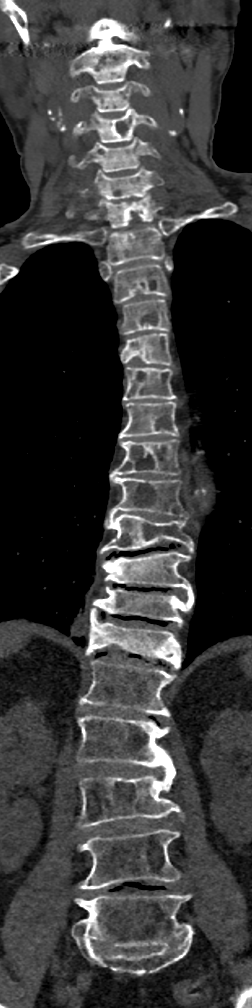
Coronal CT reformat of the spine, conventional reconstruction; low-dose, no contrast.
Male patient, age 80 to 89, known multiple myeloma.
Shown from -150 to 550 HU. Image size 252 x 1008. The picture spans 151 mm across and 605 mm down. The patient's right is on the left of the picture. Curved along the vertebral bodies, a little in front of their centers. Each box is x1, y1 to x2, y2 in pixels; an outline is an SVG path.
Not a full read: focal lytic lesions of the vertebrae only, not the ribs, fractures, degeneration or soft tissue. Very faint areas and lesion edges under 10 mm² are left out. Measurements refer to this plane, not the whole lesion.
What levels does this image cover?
The image shows C1 to L5.
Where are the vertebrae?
C1: x1=92 y1=19 x2=134 y2=39; C2: x1=70 y1=39 x2=149 y2=82; C3: x1=71 y1=83 x2=149 y2=112; C4: x1=74 y1=109 x2=156 y2=142; C5: x1=69 y1=139 x2=159 y2=172; C6: x1=81 y1=168 x2=164 y2=199; C7: x1=66 y1=195 x2=162 y2=227; T1: x1=106 y1=227 x2=164 y2=264; T2: x1=114 y1=264 x2=169 y2=301; T3: x1=121 y1=299 x2=169 y2=333; T4: x1=121 y1=333 x2=170 y2=365; T5: x1=124 y1=367 x2=175 y2=399; T6: x1=119 y1=402 x2=177 y2=437; T7: x1=113 y1=440 x2=180 y2=474; T8: x1=109 y1=478 x2=183 y2=519; T9: x1=101 y1=515 x2=191 y2=551; T10: x1=103 y1=552 x2=193 y2=604; T11: x1=93 y1=588 x2=190 y2=623; T12: x1=87 y1=609 x2=180 y2=667; L1: x1=80 y1=660 x2=173 y2=716; L2: x1=77 y1=716 x2=174 y2=771; L3: x1=78 y1=772 x2=178 y2=826; L4: x1=79 y1=830 x2=180 y2=888; L5: x1=72 y1=895 x2=191 y2=957
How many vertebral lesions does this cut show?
22 lytic lesions.
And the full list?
- Lytic lesion, 12 x 8 mm, at x1=116 y1=117 x2=131 y2=135.
- Lytic lesion, 6 x 3 mm, at x1=113 y1=190 x2=121 y2=195.
- Lytic lesion, 7 x 5 mm, at x1=98 y1=207 x2=107 y2=215.
- Lytic lesion, 5 x 4 mm, at x1=131 y1=211 x2=138 y2=217.
- Lytic lesion, 7 x 5 mm, at x1=148 y1=280 x2=156 y2=289.
- Lytic lesion, 11 x 8 mm, at x1=140 y1=311 x2=158 y2=324.
- Lytic lesion, 8 x 3 mm, at x1=160 y1=337 x2=164 y2=349.
- Lytic lesion, 6 x 5 mm, at x1=137 y1=371 x2=144 y2=381.
- Lytic lesion, 7 x 4 mm, at x1=162 y1=373 x2=169 y2=383.
- Lytic lesion, 12 x 10 mm, at x1=155 y1=414 x2=172 y2=430.
- Lytic lesion, 18 x 12 mm, seen as 3 separate areas, of which the first was measured, x1=131 y1=446 x2=154 y2=469, x1=157 y1=446 x2=165 y2=460 and x1=121 y1=462 x2=131 y2=470.
- Lytic lesion, 16 x 15 mm, at x1=131 y1=483 x2=156 y2=507.
- Lytic lesion, 9 x 5 mm, seen as 2 separate areas, of which the first was measured, x1=165 y1=499 x2=175 y2=510 and x1=171 y1=507 x2=177 y2=513.
- Lytic lesion, 10 x 8 mm, at x1=118 y1=533 x2=131 y2=546.
- Lytic lesion, 28 x 10 mm, at x1=142 y1=523 x2=185 y2=540.
- Lytic lesion, 7 x 5 mm, at x1=116 y1=599 x2=125 y2=607.
- Lytic lesion, 17 x 13 mm, at x1=123 y1=724 x2=147 y2=751.
- Lytic lesion, 23 x 9 mm, at x1=87 y1=783 x2=102 y2=820.
- Lytic lesion, 15 x 12 mm, at x1=114 y1=781 x2=135 y2=802.
- Lytic lesion, 23 x 11 mm, at x1=147 y1=835 x2=164 y2=873.
- Lytic lesion, 8 x 6 mm, at x1=75 y1=925 x2=85 y2=936.
- Lytic lesion, 12 x 7 mm, seen as 3 separate areas, of which the first was measured, x1=151 y1=903 x2=164 y2=921, x1=163 y1=919 x2=172 y2=933 and x1=147 y1=928 x2=154 y2=933.